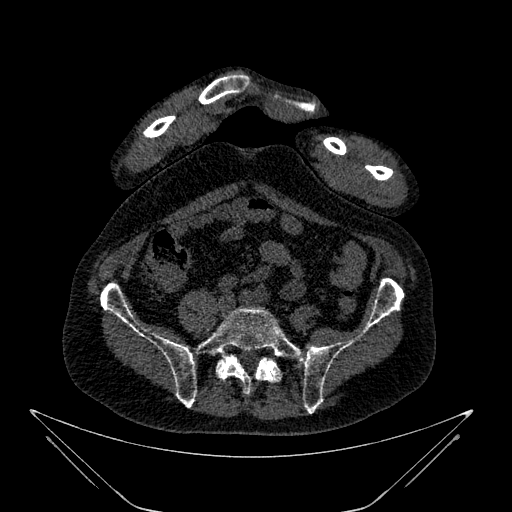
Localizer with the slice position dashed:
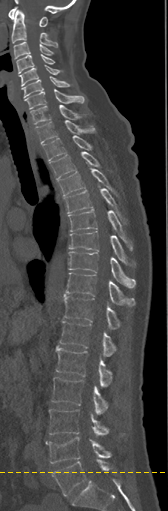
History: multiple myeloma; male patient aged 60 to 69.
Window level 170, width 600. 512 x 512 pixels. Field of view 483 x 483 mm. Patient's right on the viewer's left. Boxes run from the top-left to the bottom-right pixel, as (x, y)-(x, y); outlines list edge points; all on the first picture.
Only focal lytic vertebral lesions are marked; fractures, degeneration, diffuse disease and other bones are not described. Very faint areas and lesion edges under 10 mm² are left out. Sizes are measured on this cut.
Top picture: axial CT slice of the trunk, conventional image; unenhanced low-dose dual-energy scan.
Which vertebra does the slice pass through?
The slice passes through L5.
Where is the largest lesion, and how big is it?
Focal lytic lesion, 18 x 11 mm, at (241, 335)-(256, 346).
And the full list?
- Focal lytic lesion, 6 x 3 mm, at (223, 333)-(226, 338).
- Focal lytic lesion, 18 x 11 mm, at (241, 335)-(256, 346).